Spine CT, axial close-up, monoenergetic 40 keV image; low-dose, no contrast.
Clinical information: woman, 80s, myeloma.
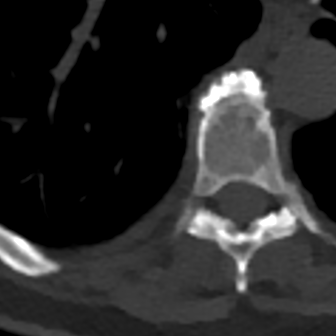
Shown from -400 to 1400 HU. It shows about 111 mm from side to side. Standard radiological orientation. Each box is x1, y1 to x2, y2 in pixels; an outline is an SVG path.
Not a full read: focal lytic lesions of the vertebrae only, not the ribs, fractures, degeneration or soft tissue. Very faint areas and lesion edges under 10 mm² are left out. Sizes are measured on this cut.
Region: thoracic spine.
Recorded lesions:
No lytic lesion is recorded on this cut.